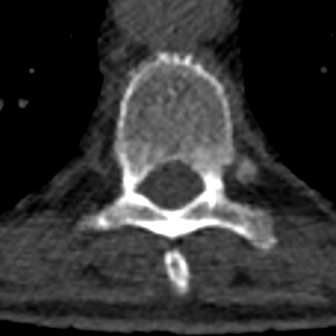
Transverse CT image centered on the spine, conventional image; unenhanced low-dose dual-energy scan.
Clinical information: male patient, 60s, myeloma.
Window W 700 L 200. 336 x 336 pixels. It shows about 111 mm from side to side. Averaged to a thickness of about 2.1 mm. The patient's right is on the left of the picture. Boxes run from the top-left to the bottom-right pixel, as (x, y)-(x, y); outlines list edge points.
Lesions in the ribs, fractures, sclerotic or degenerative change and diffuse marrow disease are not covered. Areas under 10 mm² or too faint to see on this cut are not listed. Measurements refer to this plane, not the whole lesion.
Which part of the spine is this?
The slice lies in the thoracic spine.
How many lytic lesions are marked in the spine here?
No lytic lesion is recorded on this cut.